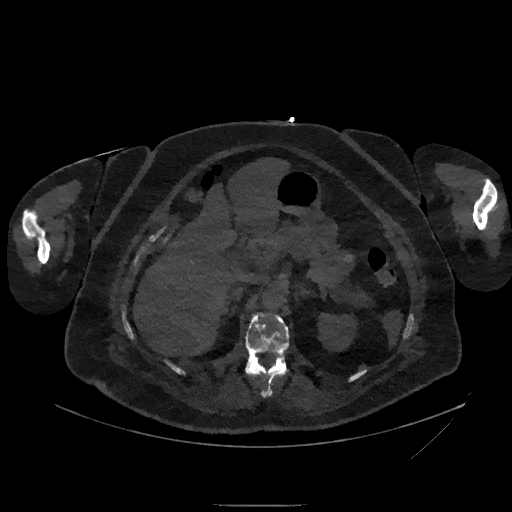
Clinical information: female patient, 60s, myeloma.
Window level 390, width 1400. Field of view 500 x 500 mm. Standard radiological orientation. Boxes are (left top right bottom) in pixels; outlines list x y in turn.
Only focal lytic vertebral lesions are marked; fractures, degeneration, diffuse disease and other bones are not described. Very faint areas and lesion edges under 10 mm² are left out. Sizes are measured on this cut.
Transverse CT image of the body, 40 keV virtual monoenergetic image; low-dose, no contrast.
The slice lies in the thoracic and lumbar spine.
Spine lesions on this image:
Osteolytic lesion, 6 mm, at (264 385 267 390). 37 mm osteolytic lesion, seen as 2 separate areas, of which the first was measured, outline (266 316 269 316 271 321 277 321 276 326 280 329 283 329 285 336 284 337 286 339 285 342 280 343 278 340 274 338 275 336 278 338 283 337 280 331 275 330 269 335 269 337 266 337 265 334 261 333 262 330 264 331 266 329 267 324 260 324 256 322 259 320 258 317) and (248 324 259 345).
Total: two osteolytic lesions. Largest: 37 mm.